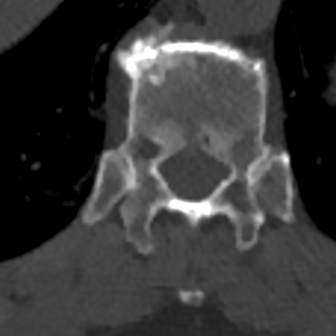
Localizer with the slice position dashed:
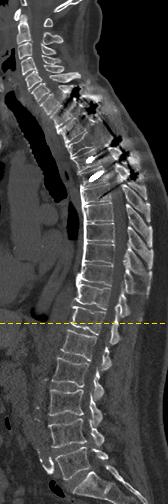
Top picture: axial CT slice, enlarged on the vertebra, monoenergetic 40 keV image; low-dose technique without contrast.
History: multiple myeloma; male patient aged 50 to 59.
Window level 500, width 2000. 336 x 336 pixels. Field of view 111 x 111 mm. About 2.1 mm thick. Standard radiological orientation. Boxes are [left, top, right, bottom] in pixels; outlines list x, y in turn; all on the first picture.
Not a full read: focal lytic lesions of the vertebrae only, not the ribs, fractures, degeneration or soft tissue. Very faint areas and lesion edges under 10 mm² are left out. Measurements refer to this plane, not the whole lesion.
This is T12.
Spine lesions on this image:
8 by 7 mm focal osteolytic lesion, at [135, 138, 158, 158]. 11 by 7 mm focal osteolytic lesion, at [224, 180, 247, 211].
In all, two focal osteolytic lesions on this image. The largest measures 11 by 7 mm.